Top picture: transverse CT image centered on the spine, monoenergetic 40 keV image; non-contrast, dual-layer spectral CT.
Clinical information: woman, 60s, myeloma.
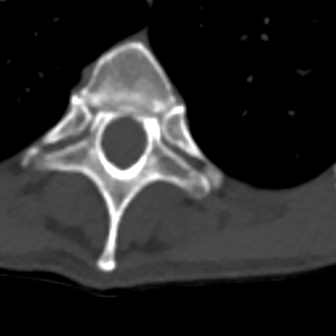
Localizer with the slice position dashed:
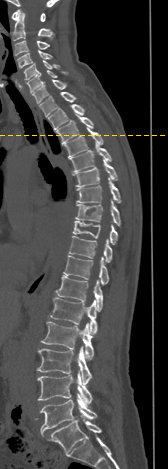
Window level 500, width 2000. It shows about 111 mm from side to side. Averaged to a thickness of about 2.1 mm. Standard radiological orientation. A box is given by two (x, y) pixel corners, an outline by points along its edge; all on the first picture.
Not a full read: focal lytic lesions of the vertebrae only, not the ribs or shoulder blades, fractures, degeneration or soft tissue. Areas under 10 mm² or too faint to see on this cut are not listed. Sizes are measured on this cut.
The slice cuts parts of T3 and T4.
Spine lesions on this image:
No focal lytic lesion is marked on this image.